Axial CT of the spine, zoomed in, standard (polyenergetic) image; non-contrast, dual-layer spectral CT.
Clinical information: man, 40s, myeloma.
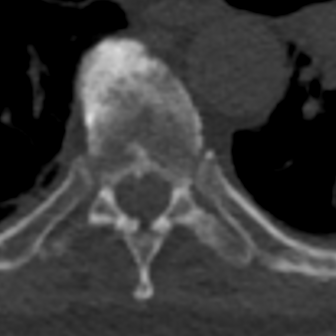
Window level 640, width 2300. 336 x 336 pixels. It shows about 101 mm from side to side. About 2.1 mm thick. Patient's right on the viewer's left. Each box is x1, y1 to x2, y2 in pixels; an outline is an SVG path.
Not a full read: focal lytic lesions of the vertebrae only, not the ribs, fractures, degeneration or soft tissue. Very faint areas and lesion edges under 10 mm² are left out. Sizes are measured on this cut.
Region: thoracic spine.
The slice cuts parts of T6 and T7.
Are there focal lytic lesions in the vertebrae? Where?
No lytic lesion was outlined on this cut.